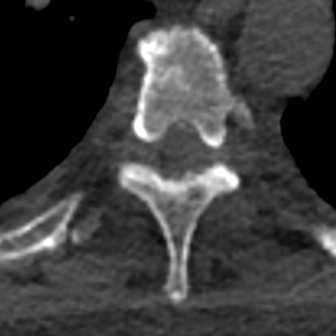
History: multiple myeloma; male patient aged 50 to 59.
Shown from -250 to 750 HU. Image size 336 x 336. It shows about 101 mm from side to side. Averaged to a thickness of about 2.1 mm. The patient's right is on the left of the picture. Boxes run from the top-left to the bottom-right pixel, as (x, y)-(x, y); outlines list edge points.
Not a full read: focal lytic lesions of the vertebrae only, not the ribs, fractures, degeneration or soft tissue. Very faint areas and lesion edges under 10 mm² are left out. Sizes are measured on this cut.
Axial CT slice, enlarged on the vertebra, standard (polyenergetic) image; low-dose, no contrast.
The slice lies in the thoracic spine.
The vertebra's cross-section is at (122, 31)-(238, 301).
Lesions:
No lytic lesion was outlined on this cut.